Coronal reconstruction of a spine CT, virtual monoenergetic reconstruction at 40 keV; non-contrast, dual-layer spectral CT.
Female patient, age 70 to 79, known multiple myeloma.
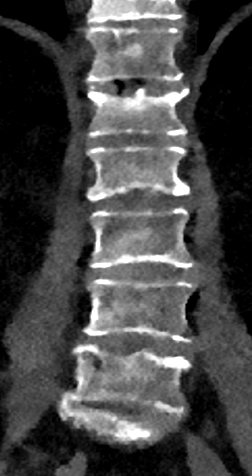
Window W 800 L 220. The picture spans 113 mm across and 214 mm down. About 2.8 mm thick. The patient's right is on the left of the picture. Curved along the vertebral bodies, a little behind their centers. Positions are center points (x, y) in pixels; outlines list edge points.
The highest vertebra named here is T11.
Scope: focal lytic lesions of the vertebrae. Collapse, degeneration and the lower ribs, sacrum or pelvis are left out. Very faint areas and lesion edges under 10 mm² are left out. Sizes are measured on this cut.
Levels shown: T11 to L5.
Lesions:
7 mm focal lytic lesion, at center (97, 364).
In all, one focal lytic lesion on this image.